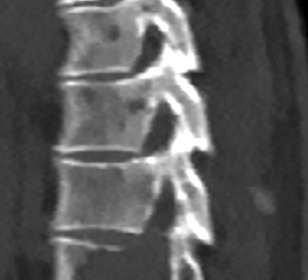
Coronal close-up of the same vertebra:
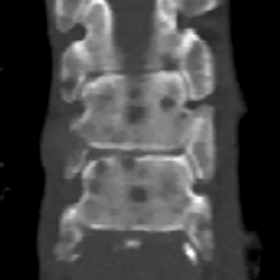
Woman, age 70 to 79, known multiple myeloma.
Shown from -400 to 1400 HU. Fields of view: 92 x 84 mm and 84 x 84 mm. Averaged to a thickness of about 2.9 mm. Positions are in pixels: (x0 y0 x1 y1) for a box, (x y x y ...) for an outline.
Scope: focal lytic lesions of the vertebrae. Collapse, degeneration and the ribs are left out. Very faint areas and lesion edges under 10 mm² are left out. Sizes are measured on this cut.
Spine CT, one level in sagittal and coronal reformats, 40 keV virtual monoenergetic image; unenhanced low-dose dual-energy scan.
Region: thoracic spine.
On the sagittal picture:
Lytic lesion, 0.5 x 0.4 cm, at (129 99 144 113).
Lytic lesion, partly visible, outline (140 243 167 244 167 279 74 279 76 268 86 260 87 252 98 249 117 251).
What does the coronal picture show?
- Lytic lesion, 0.5 x 0.4 cm, at (160 97 175 109).
- Lytic lesion, partly visible, outline (89 241 110 241 116 250 134 249 145 241 178 241 192 274 187 279 143 276 84 279 79 274 76 250).
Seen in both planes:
Sagittal (129 99 144 113) matches coronal (160 97 175 109); AP 5 mm, transverse 5 mm, craniocaudal 4 mm.